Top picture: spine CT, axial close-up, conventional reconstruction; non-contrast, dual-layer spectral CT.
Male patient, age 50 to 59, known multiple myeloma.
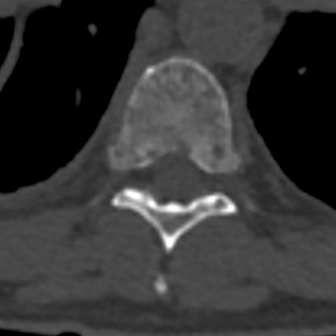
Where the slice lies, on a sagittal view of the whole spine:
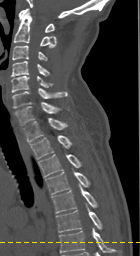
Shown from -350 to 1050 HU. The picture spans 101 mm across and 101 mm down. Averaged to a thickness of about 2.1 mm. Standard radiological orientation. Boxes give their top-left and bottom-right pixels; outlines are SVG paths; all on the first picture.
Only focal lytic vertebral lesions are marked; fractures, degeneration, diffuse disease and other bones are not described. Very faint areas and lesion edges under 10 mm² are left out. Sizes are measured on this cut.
This is T7.
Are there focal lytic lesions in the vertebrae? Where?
Focal lytic lesion, 5 x 5 mm, at x1=183 y1=66 x2=198 y2=81.
Total: one focal lytic lesion.